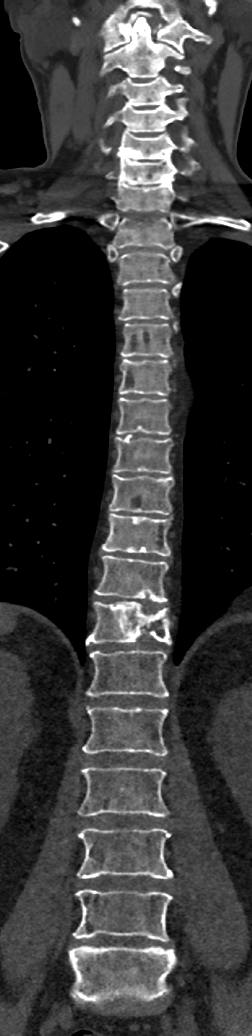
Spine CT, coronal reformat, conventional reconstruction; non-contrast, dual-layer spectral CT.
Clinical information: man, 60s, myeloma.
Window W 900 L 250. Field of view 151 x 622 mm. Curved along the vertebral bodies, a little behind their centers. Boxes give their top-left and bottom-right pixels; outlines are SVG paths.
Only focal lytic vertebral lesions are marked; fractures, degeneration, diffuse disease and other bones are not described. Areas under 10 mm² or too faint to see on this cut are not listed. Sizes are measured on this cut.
Levels shown: C1 to L5.
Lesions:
[{"label": "lytic lesion", "size": "10 by 4 mm", "location": "x1=130 y1=334 x2=137 y2=350"},
{"label": "lytic lesion", "size": "8 by 5 mm", "location": "x1=143 y1=331 x2=150 y2=344"},
{"label": "lytic lesion", "size": "10 by 6 mm", "location": "x1=125 y1=372 x2=134 y2=387", "density": "about 20 HU inside"},
{"label": "lytic lesion", "size": "5 by 4 mm", "location": "x1=123 y1=414 x2=129 y2=420"},
{"label": "lytic lesion", "size": "9 by 6 mm", "location": "x1=131 y1=495 x2=141 y2=508"},
{"label": "lytic lesion", "size": "14 by 4 mm", "location": "x1=157 y1=523 x2=163 y2=546"},
{"label": "lytic lesion", "size": "9 by 5 mm", "location": "x1=129 y1=612 x2=137 y2=625"},
{"label": "lytic lesion", "size": "10 by 8 mm", "location": "x1=148 y1=620 x2=163 y2=635", "density": "about 40 HU inside"},
{"label": "lytic lesion", "size": "9 by 5 mm", "location": "x1=150 y1=726 x2=158 y2=740"},
{"label": "lytic lesion", "size": "6 by 3 mm", "location": "x1=104 y1=800 x2=108 y2=808"},
{"label": "lytic lesion", "size": "4 by 3 mm", "location": "x1=98 y1=855 x2=103 y2=861"},
{"label": "lytic lesion", "size": "6 by 3 mm", "location": "in 2 parts (size of the first), x1=84 y1=895 x2=89 y2=904 and x1=93 y1=895 x2=98 y2=906"},
{"label": "lytic lesion", "size": "7 by 5 mm", "location": "x1=86 y1=922 x2=93 y2=932"},
{"label": "lytic lesion", "size": "8 by 5 mm", "location": "x1=149 y1=896 x2=161 y2=905"}]